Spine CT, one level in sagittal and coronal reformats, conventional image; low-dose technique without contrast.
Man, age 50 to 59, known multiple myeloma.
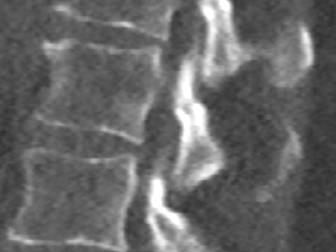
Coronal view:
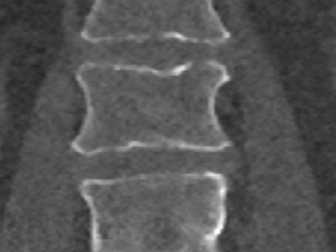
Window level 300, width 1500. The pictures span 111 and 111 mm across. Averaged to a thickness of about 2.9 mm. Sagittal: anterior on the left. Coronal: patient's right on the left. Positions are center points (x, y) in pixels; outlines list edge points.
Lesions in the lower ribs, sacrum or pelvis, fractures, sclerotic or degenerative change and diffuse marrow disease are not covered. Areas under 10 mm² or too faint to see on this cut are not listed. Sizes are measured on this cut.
Region: lumbar spine.
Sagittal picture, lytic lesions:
- Focal osteolytic lesion, 9 x 5 mm, at center (110, 86).
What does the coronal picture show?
- Focal osteolytic lesion, 8 x 6 mm, at center (189, 102).
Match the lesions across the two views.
Sagittal center (110, 86) matches coronal center (189, 102); AP 7 mm, transverse 8 mm, craniocaudal 7 mm.